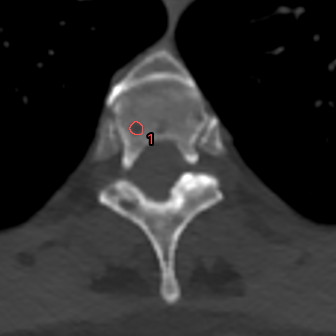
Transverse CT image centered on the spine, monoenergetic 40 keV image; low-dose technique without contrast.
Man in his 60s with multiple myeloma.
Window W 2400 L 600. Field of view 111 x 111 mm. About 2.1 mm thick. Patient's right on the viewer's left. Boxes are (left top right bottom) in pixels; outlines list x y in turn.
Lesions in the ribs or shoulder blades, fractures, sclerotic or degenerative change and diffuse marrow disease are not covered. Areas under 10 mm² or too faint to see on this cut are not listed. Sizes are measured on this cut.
The slice lies in the thoracic spine.
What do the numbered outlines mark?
1. 4 x 3 mm osteolytic lesion, at (130 122 141 133).